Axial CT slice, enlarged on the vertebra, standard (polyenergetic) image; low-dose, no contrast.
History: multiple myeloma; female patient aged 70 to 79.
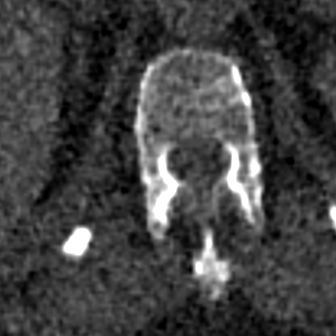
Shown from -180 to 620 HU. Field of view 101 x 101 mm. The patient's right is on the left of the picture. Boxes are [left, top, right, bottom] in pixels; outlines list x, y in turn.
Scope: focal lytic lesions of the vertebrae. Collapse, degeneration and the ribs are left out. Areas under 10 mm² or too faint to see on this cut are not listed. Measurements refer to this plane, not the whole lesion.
Region: thoracic spine.
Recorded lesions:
- 11 mm focal lytic lesion, at [219, 109, 247, 140].